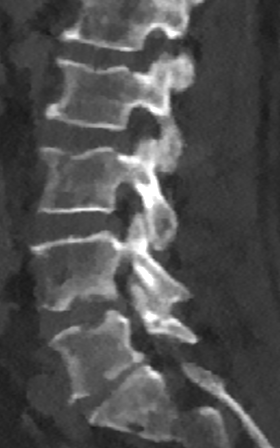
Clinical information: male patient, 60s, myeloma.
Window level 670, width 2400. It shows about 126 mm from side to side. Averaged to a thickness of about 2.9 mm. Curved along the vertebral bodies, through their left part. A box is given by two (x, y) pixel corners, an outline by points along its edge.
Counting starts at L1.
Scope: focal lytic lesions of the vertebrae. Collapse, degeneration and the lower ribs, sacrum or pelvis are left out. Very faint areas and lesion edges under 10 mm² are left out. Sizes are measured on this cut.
Spine CT, sagittal reformat, 40 keV virtual monoenergetic image; low-dose, no contrast.
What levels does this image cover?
Vertebrae in view: L1 to L5.
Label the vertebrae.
L1: (60, 0)-(193, 90)
L2: (46, 54)-(182, 171)
L3: (38, 138)-(175, 249)
L4: (31, 213)-(189, 315)
L5: (51, 284)-(197, 399)
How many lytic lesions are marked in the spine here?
Three osteolytic lesions.
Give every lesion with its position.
- Osteolytic lesion, 1.2 x 0.7 cm, at (103, 24)-(127, 41).
- Osteolytic lesion, partly visible, at (120, 0)-(134, 19).
- Osteolytic lesion, 2.6 x 1.6 cm, outline (87, 243) (95, 243) (95, 252) (87, 256) (88, 260) (73, 260) (68, 262) (63, 282) (60, 284) (53, 283) (54, 278) (48, 268) (50, 265) (48, 253) (51, 247) (64, 244).